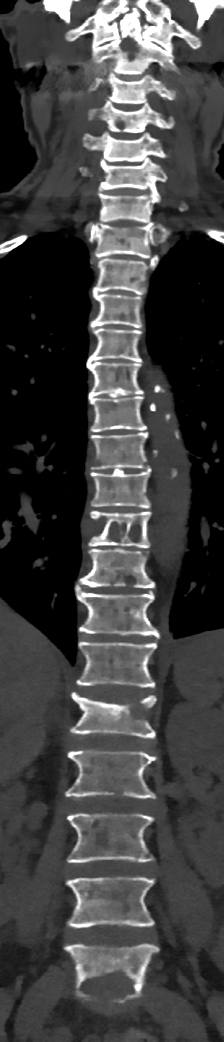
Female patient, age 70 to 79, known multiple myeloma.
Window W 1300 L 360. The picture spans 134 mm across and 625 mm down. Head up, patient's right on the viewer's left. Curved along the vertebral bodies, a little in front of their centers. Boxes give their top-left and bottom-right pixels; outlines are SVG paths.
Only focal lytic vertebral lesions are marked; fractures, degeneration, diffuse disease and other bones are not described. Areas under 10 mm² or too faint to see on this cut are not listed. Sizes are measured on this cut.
Coronal CT reformat of the spine, virtual monoenergetic reconstruction at 40 keV; non-contrast, dual-layer spectral CT.
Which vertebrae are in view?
Vertebrae in view: C1 to L5.
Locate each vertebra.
C1: x1=65 y1=14 x2=201 y2=51; C2: x1=93 y1=12 x2=178 y2=73; C3: x1=90 y1=74 x2=175 y2=103; C4: x1=90 y1=101 x2=173 y2=132; C5: x1=83 y1=132 x2=164 y2=160; C6: x1=80 y1=159 x2=167 y2=192; C7: x1=99 y1=194 x2=186 y2=222; T1: x1=95 y1=225 x2=150 y2=258; T2: x1=94 y1=259 x2=147 y2=293; T3: x1=91 y1=294 x2=141 y2=327; T4: x1=90 y1=329 x2=141 y2=361; T5: x1=88 y1=363 x2=142 y2=396; T6: x1=90 y1=397 x2=145 y2=431; T7: x1=91 y1=433 x2=147 y2=468; T8: x1=91 y1=471 x2=149 y2=506; T9: x1=88 y1=511 x2=150 y2=546; T10: x1=80 y1=550 x2=154 y2=587; T11: x1=77 y1=589 x2=158 y2=635; T12: x1=77 y1=642 x2=157 y2=686; L1: x1=70 y1=693 x2=155 y2=737; L2: x1=65 y1=751 x2=155 y2=797; L3: x1=67 y1=814 x2=153 y2=861; L4: x1=67 y1=877 x2=154 y2=926; L5: x1=65 y1=944 x2=158 y2=995
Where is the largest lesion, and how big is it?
Osteolytic lesion, 28 by 9 mm, outline M119 970L122 971L130 980L122 981L115 985L106 987H98L85 982L87 979L104 976L106 974Z.
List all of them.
- Osteolytic lesion, 16 by 11 mm, outline M127 36L132 38L140 47V49L131 61H129L127 58L128 53L126 51H123L119 46V43Z.
- Osteolytic lesion, 8 by 6 mm, at x1=115 y1=117 x2=125 y2=129.
- Osteolytic lesion, 6 by 3 mm, at x1=104 y1=230 x2=113 y2=235.
- Osteolytic lesion, 6 by 3 mm, at x1=116 y1=238 x2=124 y2=243.
- Osteolytic lesion, 7 by 3 mm, at x1=101 y1=281 x2=111 y2=286.
- Osteolytic lesion, 5 by 3 mm, at x1=130 y1=277 x2=137 y2=282.
- Osteolytic lesion, 11 by 5 mm, at x1=117 y1=311 x2=134 y2=319.
- Osteolytic lesion, 13 by 6 mm, at x1=115 y1=339 x2=132 y2=353.
- Osteolytic lesion, 8 by 5 mm, seen as 2 separate areas, of which the first was measured, x1=116 y1=368 x2=123 y2=380 and x1=125 y1=369 x2=129 y2=379.
- Osteolytic lesion, 4 by 3 mm, at x1=94 y1=460 x2=100 y2=465.
- Osteolytic lesion, 14 by 10 mm, seen as 3 separate areas, of which the first was measured, x1=108 y1=521 x2=126 y2=541, x1=129 y1=524 x2=141 y2=541 and x1=95 y1=516 x2=106 y2=535.
- Osteolytic lesion, 4 by 4 mm, at x1=99 y1=569 x2=105 y2=575.
- Osteolytic lesion, 12 by 7 mm, at x1=117 y1=571 x2=136 y2=586.
- Osteolytic lesion, 12 by 10 mm, at x1=129 y1=703 x2=145 y2=719.
- Osteolytic lesion, 6 by 3 mm, at x1=93 y1=819 x2=98 y2=827.
- Osteolytic lesion, 10 by 8 mm, at x1=96 y1=832 x2=108 y2=847.
- Osteolytic lesion, 5 by 3 mm, at x1=122 y1=905 x2=128 y2=911.
- Osteolytic lesion, 28 by 9 mm, outline M119 970L122 971L130 980L122 981L115 985L106 987H98L85 982L87 979L104 976L106 974Z.